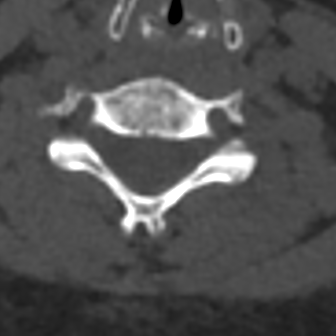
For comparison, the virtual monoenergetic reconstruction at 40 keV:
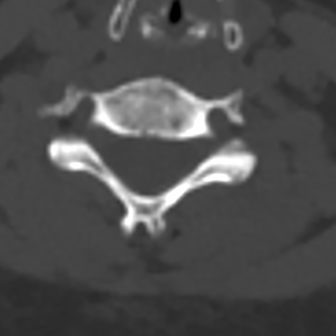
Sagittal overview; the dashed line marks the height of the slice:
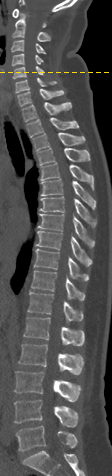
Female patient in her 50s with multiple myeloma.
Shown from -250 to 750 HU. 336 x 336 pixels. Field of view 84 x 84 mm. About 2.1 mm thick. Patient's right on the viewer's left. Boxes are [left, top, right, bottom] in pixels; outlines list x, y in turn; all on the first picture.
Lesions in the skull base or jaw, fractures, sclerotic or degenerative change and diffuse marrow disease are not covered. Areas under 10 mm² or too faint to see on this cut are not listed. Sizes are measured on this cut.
Top picture: axial CT slice, enlarged on the vertebra, standard (polyenergetic) image; unenhanced low-dose dual-energy scan.
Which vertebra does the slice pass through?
This is C5.
The vertebra's cross-section is at [44, 78, 252, 235].
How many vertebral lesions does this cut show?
No lytic lesion was outlined on this cut.